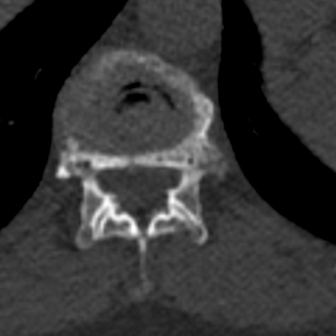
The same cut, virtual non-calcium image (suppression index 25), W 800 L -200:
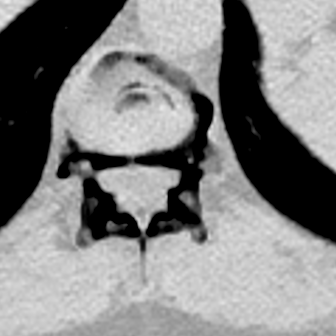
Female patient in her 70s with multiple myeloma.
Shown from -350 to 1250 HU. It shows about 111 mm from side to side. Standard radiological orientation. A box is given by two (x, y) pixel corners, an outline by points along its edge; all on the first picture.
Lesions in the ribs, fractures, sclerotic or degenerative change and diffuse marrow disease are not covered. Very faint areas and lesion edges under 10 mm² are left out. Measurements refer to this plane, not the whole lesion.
First image: transverse CT image centered on the spine, conventional image; non-contrast, dual-layer spectral CT.
Region: thoracic spine.
Findings:
No focal lytic lesion is marked on this image.